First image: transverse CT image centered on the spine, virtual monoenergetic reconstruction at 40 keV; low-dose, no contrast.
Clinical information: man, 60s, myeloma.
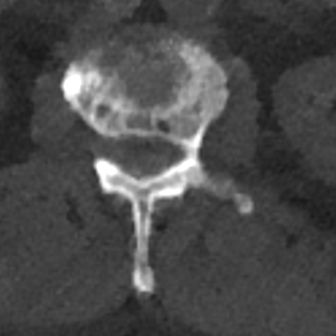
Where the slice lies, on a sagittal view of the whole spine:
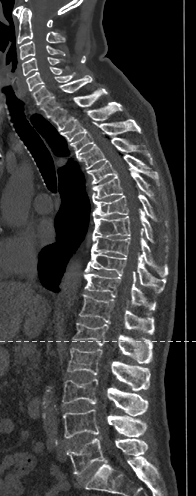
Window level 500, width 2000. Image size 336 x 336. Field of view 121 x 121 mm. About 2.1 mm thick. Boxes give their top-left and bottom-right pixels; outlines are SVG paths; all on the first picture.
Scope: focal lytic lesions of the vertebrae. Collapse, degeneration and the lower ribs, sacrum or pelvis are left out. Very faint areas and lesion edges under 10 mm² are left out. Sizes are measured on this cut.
The slice passes through L1.
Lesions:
[{"label": "focal lytic lesion", "size": "5 x 4 mm", "location": "x1=97 y1=104 x2=109 y2=116"},
{"label": "focal lytic lesion", "size": "6 x 4 mm", "location": "x1=156 y1=120 x2=169 y2=133"}]